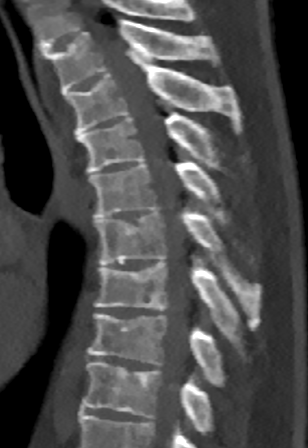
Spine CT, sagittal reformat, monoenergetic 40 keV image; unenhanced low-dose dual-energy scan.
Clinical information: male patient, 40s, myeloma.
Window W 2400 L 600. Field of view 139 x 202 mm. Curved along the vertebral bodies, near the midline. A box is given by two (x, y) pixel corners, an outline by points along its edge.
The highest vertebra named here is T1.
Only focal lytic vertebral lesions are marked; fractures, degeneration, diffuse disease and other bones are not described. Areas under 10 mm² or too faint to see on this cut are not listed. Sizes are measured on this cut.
The image shows T1 to T10.
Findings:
0.5 x 0.4 cm osteolytic lesion, at (106, 149)-(116, 158). 1.3 x 0.5 cm osteolytic lesion, at (106, 223)-(116, 250). Osteolytic lesion, 0.6 x 0.5 cm, at (101, 336)-(112, 346). 0.8 x 0.4 cm osteolytic lesion, in 2 parts (size of the first), (91, 390)-(104, 403) and (101, 394)-(107, 404). 0.7 x 0.4 cm osteolytic lesion, at (101, 373)-(113, 386).
Summary: five osteolytic lesions. The largest measures 1.3 x 0.5 cm.